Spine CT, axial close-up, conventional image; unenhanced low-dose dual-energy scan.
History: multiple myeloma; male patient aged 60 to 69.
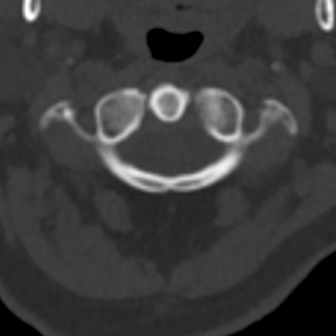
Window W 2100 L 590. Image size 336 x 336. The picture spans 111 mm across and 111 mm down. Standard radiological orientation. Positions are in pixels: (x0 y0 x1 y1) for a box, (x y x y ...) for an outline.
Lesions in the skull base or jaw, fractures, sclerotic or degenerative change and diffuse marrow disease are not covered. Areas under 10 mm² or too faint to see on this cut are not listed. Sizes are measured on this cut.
Levels in the slice: C1 and C2.
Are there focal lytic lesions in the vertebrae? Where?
No lytic lesion was outlined on this cut.